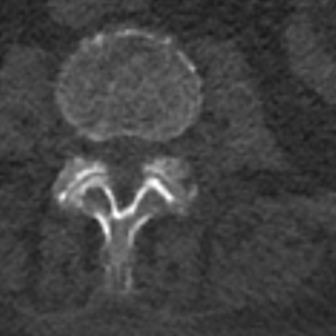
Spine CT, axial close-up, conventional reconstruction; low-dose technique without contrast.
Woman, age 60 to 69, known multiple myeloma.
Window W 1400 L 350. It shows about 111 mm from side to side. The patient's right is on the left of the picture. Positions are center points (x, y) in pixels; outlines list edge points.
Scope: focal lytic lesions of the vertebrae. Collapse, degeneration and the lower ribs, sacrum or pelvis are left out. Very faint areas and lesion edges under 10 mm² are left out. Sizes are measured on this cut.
Region: lumbar spine.
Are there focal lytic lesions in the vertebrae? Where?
- 16 x 8 mm osteolytic lesion, outline (137, 36) (143, 38) (149, 46) (155, 49) (156, 56) (152, 60) (149, 59) (147, 52) (136, 51) (120, 60) (108, 62) (113, 52) (121, 52) (126, 41).
- 7 x 6 mm osteolytic lesion, at center (152, 116).